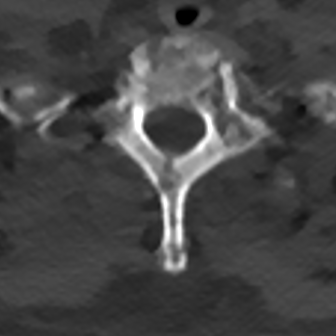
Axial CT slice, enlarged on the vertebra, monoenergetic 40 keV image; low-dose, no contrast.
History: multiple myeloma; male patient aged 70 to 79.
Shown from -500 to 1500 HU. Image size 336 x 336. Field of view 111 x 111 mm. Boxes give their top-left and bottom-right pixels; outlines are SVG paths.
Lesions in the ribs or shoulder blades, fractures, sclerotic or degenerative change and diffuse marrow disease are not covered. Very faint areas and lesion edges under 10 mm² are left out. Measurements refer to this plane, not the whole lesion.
Cervical and thoracic spine.
Levels in the slice: C7 and T1.
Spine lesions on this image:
Lytic lesion, 6 x 3 mm, at x1=165 y1=46 x2=183 y2=56. Lytic lesion, 9 x 4 mm, at x1=211 y1=79 x2=222 y2=106.
Total: two lytic lesions. The largest measures 9 x 4 mm.